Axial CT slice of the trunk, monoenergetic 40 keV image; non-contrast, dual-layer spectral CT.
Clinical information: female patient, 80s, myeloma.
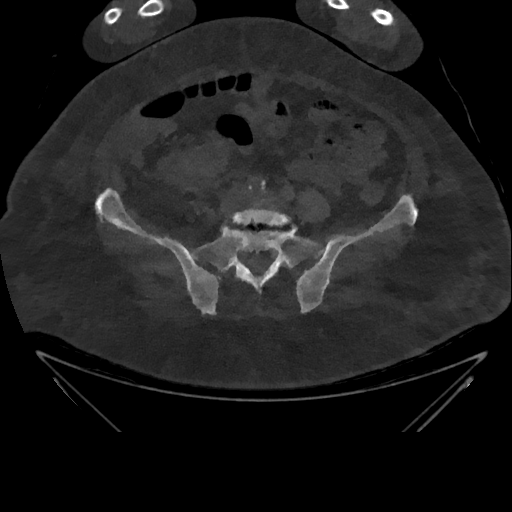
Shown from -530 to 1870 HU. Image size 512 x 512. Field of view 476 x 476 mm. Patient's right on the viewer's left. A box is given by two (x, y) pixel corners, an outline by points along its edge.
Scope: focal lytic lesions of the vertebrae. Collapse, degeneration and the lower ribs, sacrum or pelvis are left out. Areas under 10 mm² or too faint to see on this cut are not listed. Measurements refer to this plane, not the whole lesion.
Region: lumbar spine.
The slice passes through L5.
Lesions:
No lytic lesion was outlined on this cut.